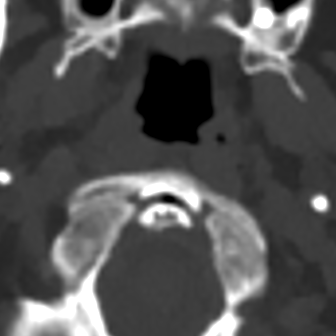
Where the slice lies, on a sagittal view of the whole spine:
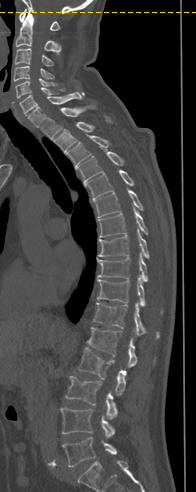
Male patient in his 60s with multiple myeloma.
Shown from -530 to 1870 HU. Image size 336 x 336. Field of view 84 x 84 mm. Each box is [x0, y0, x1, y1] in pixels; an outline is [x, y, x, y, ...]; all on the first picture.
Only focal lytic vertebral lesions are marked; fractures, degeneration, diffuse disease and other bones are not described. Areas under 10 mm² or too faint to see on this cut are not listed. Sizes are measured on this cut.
First image: transverse CT image centered on the spine, 40 keV virtual monoenergetic image; unenhanced low-dose dual-energy scan.
The slice cuts parts of C1 and C2.
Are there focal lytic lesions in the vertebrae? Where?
No lytic lesion was outlined on this cut.